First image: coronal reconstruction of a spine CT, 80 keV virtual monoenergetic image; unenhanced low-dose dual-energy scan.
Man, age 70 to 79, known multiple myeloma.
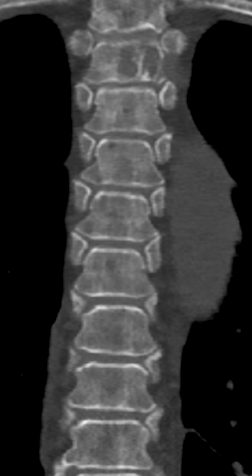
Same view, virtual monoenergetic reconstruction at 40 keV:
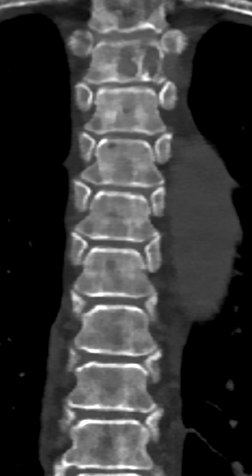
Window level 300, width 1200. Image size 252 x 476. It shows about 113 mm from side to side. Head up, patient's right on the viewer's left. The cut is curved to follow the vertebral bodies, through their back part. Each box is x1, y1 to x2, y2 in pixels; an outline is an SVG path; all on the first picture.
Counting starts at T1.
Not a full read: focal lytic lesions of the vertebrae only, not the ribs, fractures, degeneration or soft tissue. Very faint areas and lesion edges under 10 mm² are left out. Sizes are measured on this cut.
The image shows T1 to T9.
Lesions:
1.4 x 0.7 cm lytic lesion, at x1=144 y1=46 x2=160 y2=75.
In all, one lytic lesion on this image.